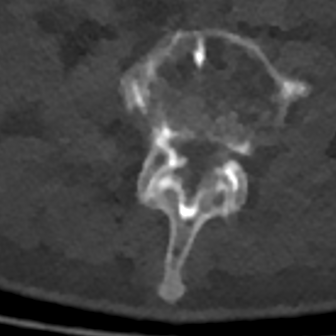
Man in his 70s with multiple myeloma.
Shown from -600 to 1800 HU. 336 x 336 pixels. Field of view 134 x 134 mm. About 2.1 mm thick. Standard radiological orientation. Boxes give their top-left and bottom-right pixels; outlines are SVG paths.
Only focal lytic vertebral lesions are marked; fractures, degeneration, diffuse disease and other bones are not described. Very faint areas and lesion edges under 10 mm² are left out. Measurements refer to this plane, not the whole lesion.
Axial CT slice, enlarged on the vertebra, virtual monoenergetic reconstruction at 40 keV; unenhanced low-dose dual-energy scan.
Lumbar spine.
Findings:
50 by 28 mm osteolytic lesion, in 2 parts (size of the first), outline M187 53L195 66L190 82L228 80L238 67L241 53L259 61L273 80L276 89L269 100L275 104L276 111L258 108L255 99L248 103L241 96L237 107L246 114H257L255 120L243 125L238 122V113L231 108L224 115H212L202 96L184 95L185 82L179 73L172 81L160 76L163 65L172 67Z and outline M207 38L222 39L224 46L222 58L226 65L225 68L217 69L209 62L206 53Z.
In all, one osteolytic lesion on this image.